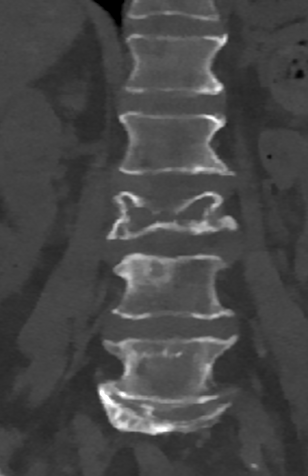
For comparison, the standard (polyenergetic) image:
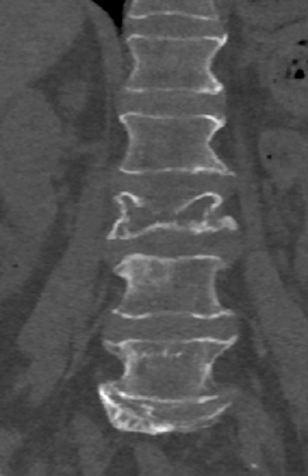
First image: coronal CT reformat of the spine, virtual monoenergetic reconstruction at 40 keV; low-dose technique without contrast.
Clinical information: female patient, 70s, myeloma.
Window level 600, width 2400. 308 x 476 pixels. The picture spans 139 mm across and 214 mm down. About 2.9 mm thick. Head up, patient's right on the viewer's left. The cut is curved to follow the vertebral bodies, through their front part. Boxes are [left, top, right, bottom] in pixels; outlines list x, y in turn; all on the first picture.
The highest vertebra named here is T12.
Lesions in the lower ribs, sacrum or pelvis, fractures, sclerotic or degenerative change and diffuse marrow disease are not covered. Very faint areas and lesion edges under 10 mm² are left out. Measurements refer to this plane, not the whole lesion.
Vertebrae in view: T12 to L5.
Spine lesions on this image:
46 by 16 mm focal osteolytic lesion, outline [159, 192, 200, 192, 182, 197, 178, 203, 171, 202, 168, 210, 172, 216, 187, 211, 196, 200, 211, 197, 214, 201, 205, 209, 205, 217, 187, 218, 181, 222, 175, 218, 168, 221, 156, 219, 144, 226, 140, 225, 135, 231, 124, 228, 123, 233, 118, 234, 117, 228, 122, 223, 126, 223, 130, 228, 137, 225, 128, 214, 128, 203, 125, 199, 129, 199, 135, 207, 147, 208, 155, 219, 161, 212, 152, 205, 154, 197]. Focal osteolytic lesion, 18 by 11 mm, at [176, 260, 205, 286].
In all, two focal osteolytic lesions on this image. Largest: 46 by 16 mm.